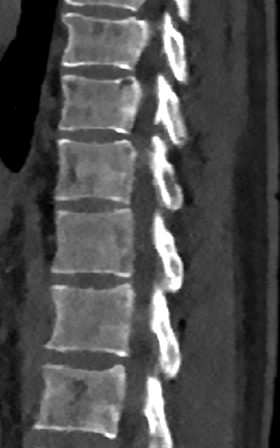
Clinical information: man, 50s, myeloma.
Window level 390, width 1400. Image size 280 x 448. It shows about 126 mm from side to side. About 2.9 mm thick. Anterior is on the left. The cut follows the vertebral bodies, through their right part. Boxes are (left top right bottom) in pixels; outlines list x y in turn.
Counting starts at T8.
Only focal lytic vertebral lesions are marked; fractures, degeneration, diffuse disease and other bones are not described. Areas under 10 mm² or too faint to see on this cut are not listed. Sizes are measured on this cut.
Sagittal CT reformat of the spine, virtual monoenergetic reconstruction at 40 keV; non-contrast, dual-layer spectral CT.
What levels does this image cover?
Vertebrae in view: T8 to L2.
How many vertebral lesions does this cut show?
Five lytic lesions.
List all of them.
- Lytic lesion, 7 x 5 mm, at (92 22 102 35).
- Lytic lesion, 7 x 5 mm, at (108 25 121 35).
- Lytic lesion, 7 x 4 mm, at (118 79 132 88).
- Lytic lesion, 12 x 4 mm, at (67 156 76 182).
- Lytic lesion, 12 x 7 mm, at (71 380 87 404).